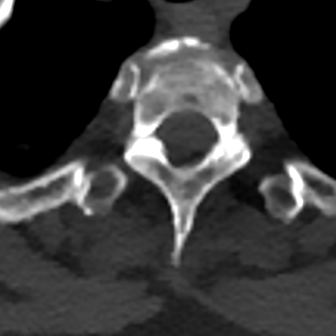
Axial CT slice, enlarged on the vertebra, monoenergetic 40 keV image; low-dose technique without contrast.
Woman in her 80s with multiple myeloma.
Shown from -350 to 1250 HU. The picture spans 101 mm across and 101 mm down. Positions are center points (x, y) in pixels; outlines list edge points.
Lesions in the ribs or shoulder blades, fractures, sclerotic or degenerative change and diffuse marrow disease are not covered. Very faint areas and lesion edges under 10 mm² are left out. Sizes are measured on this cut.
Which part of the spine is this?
The slice lies in the thoracic spine.
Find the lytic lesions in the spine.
No focal lytic lesion is marked on this image.